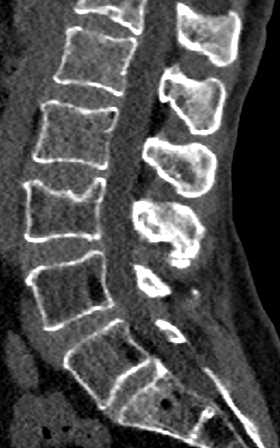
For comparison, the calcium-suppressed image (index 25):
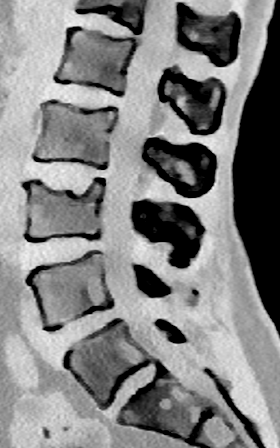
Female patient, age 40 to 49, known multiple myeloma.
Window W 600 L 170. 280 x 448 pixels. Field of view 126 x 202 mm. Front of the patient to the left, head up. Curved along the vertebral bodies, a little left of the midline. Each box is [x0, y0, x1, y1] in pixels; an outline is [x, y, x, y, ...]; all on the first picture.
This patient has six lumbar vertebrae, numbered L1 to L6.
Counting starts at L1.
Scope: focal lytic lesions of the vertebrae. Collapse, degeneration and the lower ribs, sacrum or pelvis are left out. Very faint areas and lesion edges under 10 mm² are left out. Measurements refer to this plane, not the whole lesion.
First image: sagittal reconstruction of a spine CT, conventional image; low-dose technique without contrast.
Vertebrae in view: L1 to L6.
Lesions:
Focal osteolytic lesion, 4 by 3 mm, at [63, 63, 71, 70].
Focal osteolytic lesion, 7 by 3 mm, at [93, 134, 106, 141].
Focal osteolytic lesion, 10 by 5 mm, at [178, 162, 191, 181].
Focal osteolytic lesion, 15 by 7 mm, at [30, 186, 45, 219].
Focal osteolytic lesion, 14 by 7 mm, at [88, 274, 103, 303].
Focal osteolytic lesion, 13 by 6 mm, at [118, 340, 139, 363].